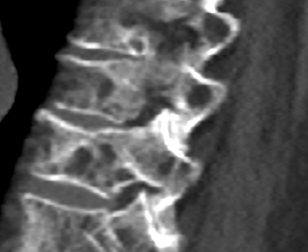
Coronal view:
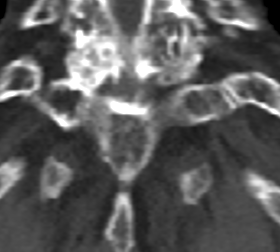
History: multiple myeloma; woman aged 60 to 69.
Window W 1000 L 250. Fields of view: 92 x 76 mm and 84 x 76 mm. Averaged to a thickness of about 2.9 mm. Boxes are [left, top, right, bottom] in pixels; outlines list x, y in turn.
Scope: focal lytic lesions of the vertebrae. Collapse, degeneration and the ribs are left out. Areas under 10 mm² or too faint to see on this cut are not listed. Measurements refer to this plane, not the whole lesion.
Two enlarged CT reformats of a vertebra, sagittal then coronal, conventional reconstruction; non-contrast, dual-layer spectral CT.
Region: thoracic spine.
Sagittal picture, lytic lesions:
- 5 mm focal lytic lesion, at [193, 87, 206, 100].
- 9 mm focal lytic lesion, in 2 parts (size of the first), [67, 149, 92, 177] and [100, 145, 115, 163].
- 6 mm focal lytic lesion, at [158, 157, 174, 174].
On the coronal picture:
- 6 mm focal lytic lesion, at [57, 92, 75, 105].
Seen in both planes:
The lesion at [193, 87, 206, 100] (sagittal) is the one at [57, 92, 75, 105] (coronal): 4 mm front to back, 6 mm side to side, 4 mm tall.